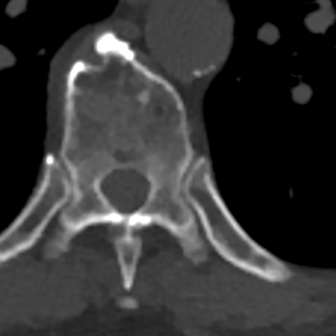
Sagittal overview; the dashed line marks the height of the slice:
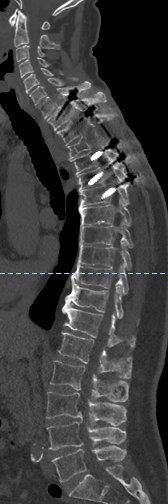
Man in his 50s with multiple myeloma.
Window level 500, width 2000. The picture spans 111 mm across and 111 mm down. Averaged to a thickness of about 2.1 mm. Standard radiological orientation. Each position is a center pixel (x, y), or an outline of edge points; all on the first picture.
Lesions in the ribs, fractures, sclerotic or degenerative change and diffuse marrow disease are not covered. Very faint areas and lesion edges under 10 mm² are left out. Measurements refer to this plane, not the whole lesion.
Top picture: spine CT, axial close-up, 40 keV virtual monoenergetic image; non-contrast, dual-layer spectral CT.
Levels in the slice: T9 and T10.
Spine lesions on this image:
| Label | Size on this cut | Position |
|---|---|---|
| focal osteolytic lesion | 19 x 9 mm | outline (112, 61) (127, 66) (132, 71) (131, 73) (122, 71) (111, 82) (113, 88) (95, 91) (77, 84) (77, 78) (80, 75) (103, 72) |
| focal osteolytic lesion | 12 x 8 mm | center (92, 130) |
| focal osteolytic lesion | 7 x 4 mm | center (125, 155) |
| focal osteolytic lesion | 5 x 3 mm | center (159, 108) |